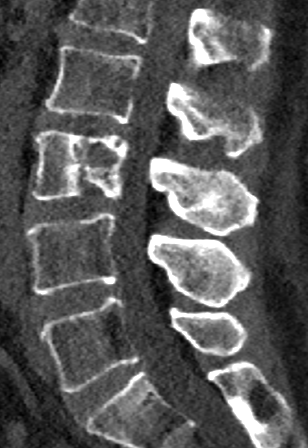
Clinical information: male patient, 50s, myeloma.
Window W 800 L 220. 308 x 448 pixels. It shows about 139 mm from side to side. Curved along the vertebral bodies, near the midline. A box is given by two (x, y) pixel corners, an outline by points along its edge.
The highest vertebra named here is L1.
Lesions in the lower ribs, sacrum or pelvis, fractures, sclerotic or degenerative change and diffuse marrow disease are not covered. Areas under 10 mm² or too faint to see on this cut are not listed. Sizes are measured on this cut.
Spine CT, sagittal reformat, standard (polyenergetic) image; unenhanced low-dose dual-energy scan.
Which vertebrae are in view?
Vertebrae in view: L1 to L5.
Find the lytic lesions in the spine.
- Focal lytic lesion, 15 by 11 mm, seen as 2 separate areas, of which the first was measured, (87, 143)-(116, 166) and (78, 172)-(96, 191); attenuation near 60 HU.
- Focal lytic lesion, 5 by 3 mm, at (101, 173)-(110, 183).
- Focal lytic lesion, 16 by 11 mm, at (87, 240)-(110, 274); attenuation near 10 HU.
- Focal lytic lesion, 17 by 8 mm, at (104, 311)-(121, 349); attenuation near -60 HU.